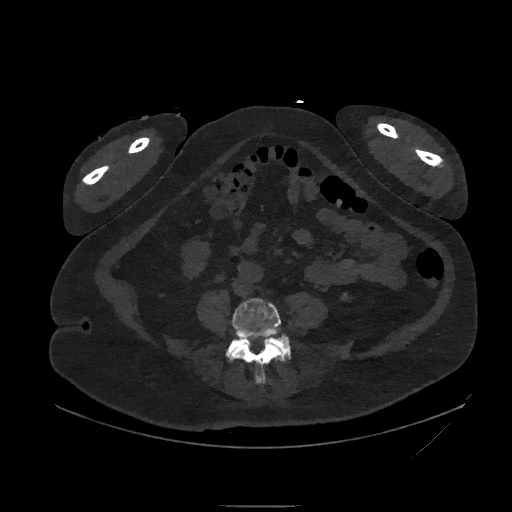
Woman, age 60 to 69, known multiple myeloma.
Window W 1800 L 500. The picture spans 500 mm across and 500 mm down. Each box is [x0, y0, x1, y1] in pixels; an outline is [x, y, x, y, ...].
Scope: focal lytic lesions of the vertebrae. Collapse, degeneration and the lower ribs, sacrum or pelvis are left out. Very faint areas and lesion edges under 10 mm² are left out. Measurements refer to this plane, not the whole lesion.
Axial CT slice of the trunk, virtual monoenergetic reconstruction at 40 keV; low-dose technique without contrast.
Region: lumbar spine.
The slice cuts parts of L4 and L5.
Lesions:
[{"label": "osteolytic lesion", "size": "14 x 10 mm", "location": "seen as 5 separate areas, of which the first was measured, [264, 317, 277, 327], [247, 302, 258, 315], [265, 304, 272, 315], [258, 313, 263, 317] and [257, 328, 260, 331]"}]